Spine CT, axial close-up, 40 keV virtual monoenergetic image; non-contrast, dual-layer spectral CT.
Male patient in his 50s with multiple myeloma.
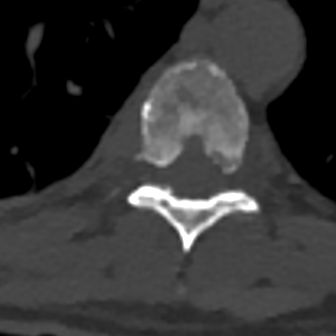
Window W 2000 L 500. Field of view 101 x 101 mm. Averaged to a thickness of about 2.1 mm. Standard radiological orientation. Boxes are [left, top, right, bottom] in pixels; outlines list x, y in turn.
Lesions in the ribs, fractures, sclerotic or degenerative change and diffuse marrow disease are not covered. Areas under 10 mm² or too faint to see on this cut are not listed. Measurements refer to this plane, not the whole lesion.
The slice lies in the thoracic spine.
Level: T6.
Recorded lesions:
Lytic lesion, 7 x 4 mm, at [180, 89, 198, 107]. Lytic lesion, 6 x 5 mm, at [183, 135, 202, 150].
Total: two lytic lesions.